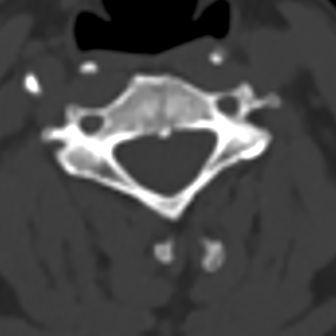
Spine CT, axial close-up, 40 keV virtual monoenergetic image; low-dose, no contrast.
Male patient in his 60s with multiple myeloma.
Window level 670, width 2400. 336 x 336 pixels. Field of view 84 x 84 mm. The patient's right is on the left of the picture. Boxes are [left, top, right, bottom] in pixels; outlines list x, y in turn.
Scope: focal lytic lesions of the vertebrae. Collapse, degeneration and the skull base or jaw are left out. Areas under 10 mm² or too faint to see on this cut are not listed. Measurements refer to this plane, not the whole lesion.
Cervical spine.
The vertebra's cross-section is at [42, 77, 279, 219].
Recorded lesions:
No lytic lesion was outlined on this cut.